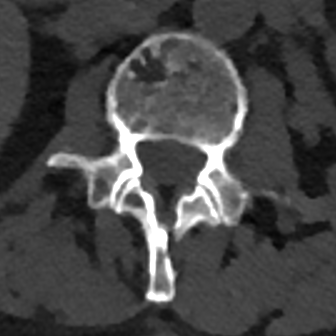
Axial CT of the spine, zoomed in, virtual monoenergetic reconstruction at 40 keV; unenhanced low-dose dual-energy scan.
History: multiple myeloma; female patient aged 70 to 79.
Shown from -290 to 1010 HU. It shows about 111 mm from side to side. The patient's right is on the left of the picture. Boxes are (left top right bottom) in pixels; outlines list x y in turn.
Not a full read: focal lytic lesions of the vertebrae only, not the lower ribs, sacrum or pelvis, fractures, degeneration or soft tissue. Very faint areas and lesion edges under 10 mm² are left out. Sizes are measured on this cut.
Lumbar spine.
Levels in the slice: L1 and L2.
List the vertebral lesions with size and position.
Focal lytic lesion, 19 x 12 mm, outline (169 39 176 39 179 45 171 48 162 60 166 78 151 83 136 80 135 72 128 65 134 59 138 59 144 65 144 49 148 49 154 59 160 58 163 54 161 48 163 42).